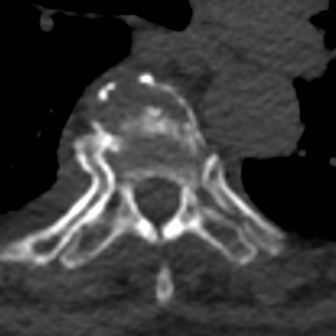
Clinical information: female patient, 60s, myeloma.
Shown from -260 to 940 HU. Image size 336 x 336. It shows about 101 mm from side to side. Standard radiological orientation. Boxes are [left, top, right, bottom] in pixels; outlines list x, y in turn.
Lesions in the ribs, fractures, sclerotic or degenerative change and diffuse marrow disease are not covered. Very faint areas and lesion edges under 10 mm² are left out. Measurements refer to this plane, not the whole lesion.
Transverse CT image centered on the spine, conventional image; low-dose, no contrast.
The slice lies in the thoracic spine.
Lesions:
26 by 14 mm osteolytic lesion, outline [129, 80, 156, 93, 168, 93, 173, 101, 185, 110, 185, 117, 178, 121, 158, 105, 145, 105, 139, 114, 128, 115, 117, 126, 100, 121, 99, 103, 106, 102, 121, 84]; mean about 70 HU.
Total: one osteolytic lesion.